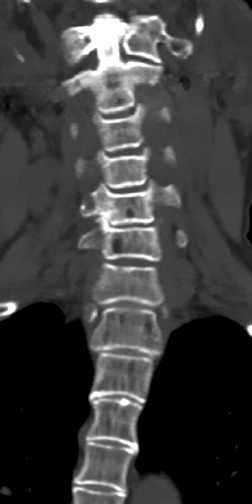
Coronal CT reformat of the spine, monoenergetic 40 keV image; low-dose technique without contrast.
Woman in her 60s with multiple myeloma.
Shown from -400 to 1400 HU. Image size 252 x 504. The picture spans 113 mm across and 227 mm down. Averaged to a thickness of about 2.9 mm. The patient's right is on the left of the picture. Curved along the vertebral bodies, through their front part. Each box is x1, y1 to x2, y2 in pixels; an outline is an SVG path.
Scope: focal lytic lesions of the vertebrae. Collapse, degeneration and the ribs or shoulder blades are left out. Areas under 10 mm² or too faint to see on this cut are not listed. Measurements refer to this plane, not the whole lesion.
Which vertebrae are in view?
Levels shown: C1 to T5.
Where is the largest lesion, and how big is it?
15 x 6 mm osteolytic lesion, at x1=144 y1=316 x2=157 y2=348.
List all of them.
- 7 x 6 mm osteolytic lesion, at x1=106 y1=75 x2=118 y2=87.
- 6 x 4 mm osteolytic lesion, at x1=126 y1=207 x2=136 y2=217.
- 9 x 6 mm osteolytic lesion, at x1=111 y1=234 x2=124 y2=253.
- 15 x 6 mm osteolytic lesion, at x1=144 y1=316 x2=157 y2=348.
- 9 x 5 mm osteolytic lesion, at x1=117 y1=362 x2=133 y2=372.